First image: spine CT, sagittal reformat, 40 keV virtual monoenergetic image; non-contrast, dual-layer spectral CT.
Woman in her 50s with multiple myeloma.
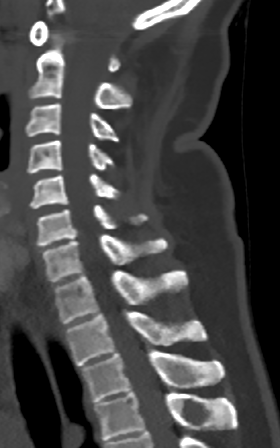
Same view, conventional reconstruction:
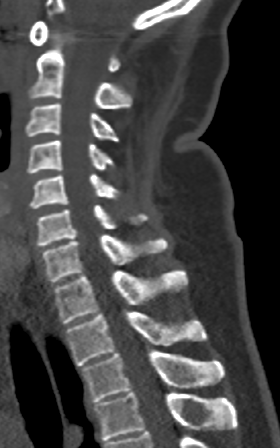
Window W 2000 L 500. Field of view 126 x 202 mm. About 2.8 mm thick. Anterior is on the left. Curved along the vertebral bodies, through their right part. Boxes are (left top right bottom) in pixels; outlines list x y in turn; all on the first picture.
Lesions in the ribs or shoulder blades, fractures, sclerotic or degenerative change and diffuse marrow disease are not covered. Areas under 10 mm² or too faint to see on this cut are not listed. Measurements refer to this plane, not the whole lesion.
The image shows C1 to T5.
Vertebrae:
C1: (29 21 120 72)
C2: (31 50 130 109)
C3: (27 104 117 140)
C4: (29 141 113 172)
C5: (31 175 115 206)
C6: (37 207 145 245)
C7: (43 235 167 280)
T1: (55 271 187 323)
T2: (65 312 205 365)
T3: (82 351 224 401)
T4: (94 393 236 440)
T5: (104 432 208 447)
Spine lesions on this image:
12 x 9 mm focal osteolytic lesion, at (184 401 205 423).
In all, one focal osteolytic lesion on this image.